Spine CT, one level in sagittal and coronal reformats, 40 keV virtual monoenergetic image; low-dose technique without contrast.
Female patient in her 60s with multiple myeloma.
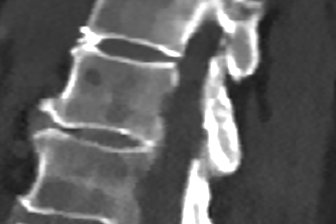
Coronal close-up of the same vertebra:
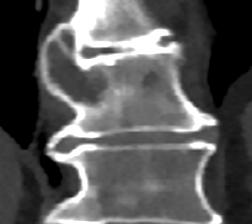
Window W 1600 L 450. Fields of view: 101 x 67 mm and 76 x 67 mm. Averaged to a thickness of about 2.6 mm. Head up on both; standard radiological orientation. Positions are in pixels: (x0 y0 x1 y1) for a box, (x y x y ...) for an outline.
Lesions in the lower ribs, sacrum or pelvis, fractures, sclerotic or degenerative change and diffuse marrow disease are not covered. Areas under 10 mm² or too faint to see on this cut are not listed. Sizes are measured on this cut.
Thoracic and lumbar spine.
Centered on T12. Neighbors in view: T11 and L1.
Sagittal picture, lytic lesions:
- Lytic lesion, 5 x 4 mm, at (86 69 99 83).
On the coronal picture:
- Lytic lesion, 23 x 12 mm, seen as 2 separate areas, of which the first was measured, outline (50 42 57 42 63 55 80 71 101 72 101 77 107 81 107 87 100 101 91 104 74 100 53 80 50 76 50 61 47 58) and (61 33 72 49).
- Lytic lesion, 5 x 4 mm, at (143 72 158 84).
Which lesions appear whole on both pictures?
Sagittal (86 69 99 83) matches coronal (143 72 158 84); AP 4 mm, transverse 5 mm, craniocaudal 4 mm.